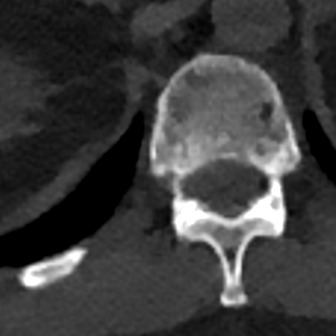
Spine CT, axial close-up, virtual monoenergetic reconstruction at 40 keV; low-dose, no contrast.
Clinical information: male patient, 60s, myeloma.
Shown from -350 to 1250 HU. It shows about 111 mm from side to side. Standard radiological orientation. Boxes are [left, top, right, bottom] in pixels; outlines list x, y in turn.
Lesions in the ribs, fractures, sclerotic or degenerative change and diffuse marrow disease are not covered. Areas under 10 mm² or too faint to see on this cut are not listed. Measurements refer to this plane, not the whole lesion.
Region: thoracic spine.
Vertebra: [150, 55, 299, 234].
Recorded lesions:
| Finding | Size | Location |
|---|---|---|
| osteolytic lesion | 8 x 6 mm | [185, 70, 208, 90] |
| osteolytic lesion | 6 x 4 mm | [259, 103, 273, 121] |